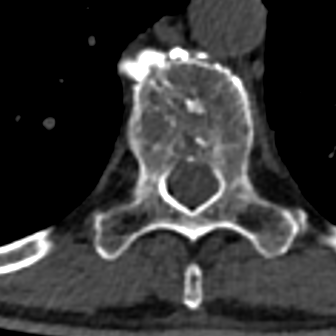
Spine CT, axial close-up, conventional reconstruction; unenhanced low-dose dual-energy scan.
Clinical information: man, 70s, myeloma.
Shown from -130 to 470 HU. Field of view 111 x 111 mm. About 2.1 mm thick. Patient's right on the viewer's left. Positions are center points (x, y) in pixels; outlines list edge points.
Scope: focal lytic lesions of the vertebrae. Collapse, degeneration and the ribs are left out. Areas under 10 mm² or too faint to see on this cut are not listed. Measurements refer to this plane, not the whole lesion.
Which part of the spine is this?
The slice lies in the thoracic spine.
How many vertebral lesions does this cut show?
One focal lytic lesion.
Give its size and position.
Focal lytic lesion, 10 mm, at center (155, 126).